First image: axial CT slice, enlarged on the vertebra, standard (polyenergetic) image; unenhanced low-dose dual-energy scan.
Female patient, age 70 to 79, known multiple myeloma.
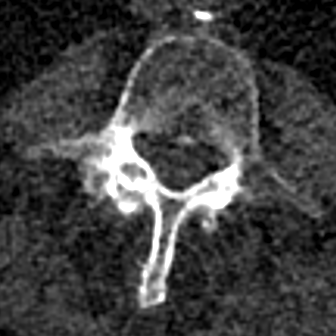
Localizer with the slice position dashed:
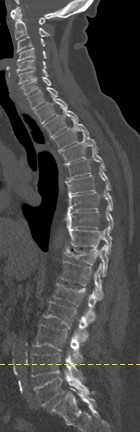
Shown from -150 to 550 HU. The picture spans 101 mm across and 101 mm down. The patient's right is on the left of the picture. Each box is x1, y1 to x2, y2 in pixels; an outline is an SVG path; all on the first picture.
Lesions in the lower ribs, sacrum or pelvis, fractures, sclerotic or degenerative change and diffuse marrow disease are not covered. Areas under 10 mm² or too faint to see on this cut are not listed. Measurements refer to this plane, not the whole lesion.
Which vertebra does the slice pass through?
The slice cuts parts of L3 and L4.
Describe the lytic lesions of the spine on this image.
Focal lytic lesion, 6 by 6 mm, at x1=134 y1=80 x2=152 y2=98.